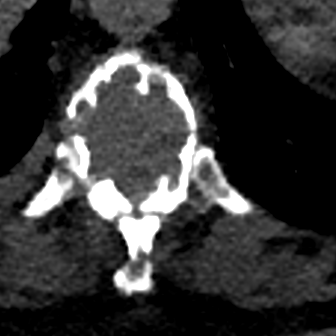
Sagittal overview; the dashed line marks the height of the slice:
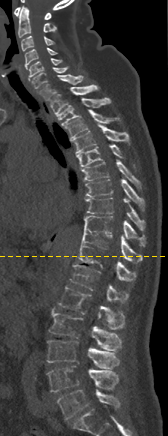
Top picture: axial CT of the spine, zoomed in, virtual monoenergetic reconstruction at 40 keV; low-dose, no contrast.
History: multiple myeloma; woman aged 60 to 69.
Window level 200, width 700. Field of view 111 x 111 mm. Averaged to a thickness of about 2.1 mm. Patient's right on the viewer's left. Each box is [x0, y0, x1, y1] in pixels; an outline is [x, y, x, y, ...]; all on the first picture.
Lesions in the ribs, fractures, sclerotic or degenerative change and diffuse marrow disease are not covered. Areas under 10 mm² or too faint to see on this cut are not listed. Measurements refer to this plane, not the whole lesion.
Levels in the slice: T10 and T11.
The vertebra's cross-section is at [69, 53, 196, 209].
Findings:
0.8 x 0.5 cm osteolytic lesion, at [129, 253, 148, 274]. Osteolytic lesion, 4.2 x 3.1 cm, outline [128, 65, 139, 75, 134, 84, 138, 92, 146, 95, 151, 83, 162, 83, 167, 97, 184, 115, 189, 135, 178, 152, 181, 169, 173, 184, 167, 155, 159, 147, 121, 141, 91, 150, 75, 130, 81, 119, 76, 104, 85, 101, 94, 106, 96, 87].
In all, two osteolytic lesions on this image. The largest measures 4.2 x 3.1 cm.